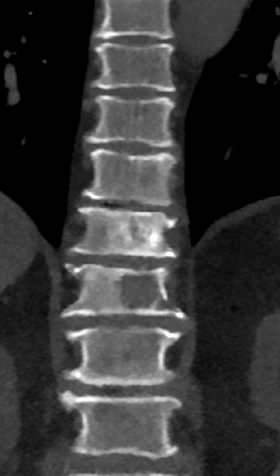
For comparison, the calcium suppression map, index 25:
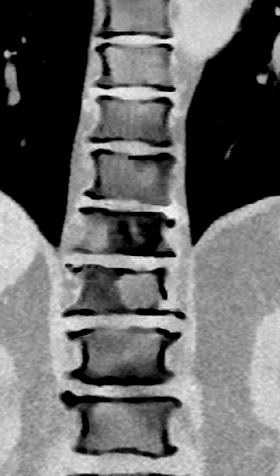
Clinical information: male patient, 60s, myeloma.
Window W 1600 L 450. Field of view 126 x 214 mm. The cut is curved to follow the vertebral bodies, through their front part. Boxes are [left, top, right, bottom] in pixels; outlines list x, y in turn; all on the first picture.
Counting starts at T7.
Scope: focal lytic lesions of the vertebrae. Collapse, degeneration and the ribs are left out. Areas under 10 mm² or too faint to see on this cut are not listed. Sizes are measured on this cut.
Top picture: coronal reconstruction of a spine CT, 40 keV virtual monoenergetic image; non-contrast, dual-layer spectral CT.
The image shows T7 to L3.
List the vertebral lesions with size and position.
19 x 15 mm focal lytic lesion, seen as 2 separate areas, of which the first was measured, [119, 275, 157, 308] and [161, 300, 173, 307].
Total: one focal lytic lesion.